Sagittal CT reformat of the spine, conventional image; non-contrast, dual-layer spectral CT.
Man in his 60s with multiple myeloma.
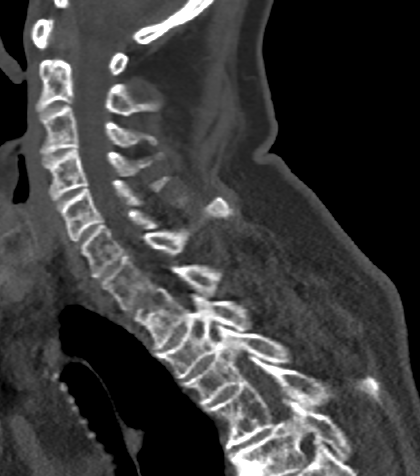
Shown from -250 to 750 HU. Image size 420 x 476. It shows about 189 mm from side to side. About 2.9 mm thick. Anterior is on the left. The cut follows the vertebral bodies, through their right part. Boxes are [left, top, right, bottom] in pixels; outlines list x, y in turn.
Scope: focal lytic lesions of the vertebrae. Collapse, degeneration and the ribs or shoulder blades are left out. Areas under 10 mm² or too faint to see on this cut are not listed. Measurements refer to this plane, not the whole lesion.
The image shows C1 to T6.
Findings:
Focal osteolytic lesion, 7 by 4 mm, at [53, 117, 64, 130].
Focal osteolytic lesion, 7 by 4 mm, at [69, 204, 82, 215].
Focal osteolytic lesion, 9 by 3 mm, seen as 2 separate areas, of which the first was measured, [90, 247, 101, 264] and [101, 237, 111, 244].
Focal osteolytic lesion, 7 by 6 mm, seen as 2 separate areas, of which the first was measured, [119, 268, 132, 282] and [115, 286, 128, 296].
Focal osteolytic lesion, 6 by 5 mm, at [152, 293, 162, 304].
Focal osteolytic lesion, 6 by 3 mm, at [194, 322, 201, 335].
Focal osteolytic lesion, 8 by 6 mm, at [200, 377, 216, 389].
Focal osteolytic lesion, 16 by 10 mm, outline [246, 392, 252, 393, 253, 400, 260, 404, 264, 417, 263, 423, 255, 417, 252, 417, 243, 408, 239, 406, 235, 407, 239, 397]; mean about 50 HU.
Focal osteolytic lesion, 6 by 5 mm, at [239, 419, 251, 431].